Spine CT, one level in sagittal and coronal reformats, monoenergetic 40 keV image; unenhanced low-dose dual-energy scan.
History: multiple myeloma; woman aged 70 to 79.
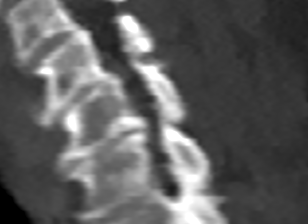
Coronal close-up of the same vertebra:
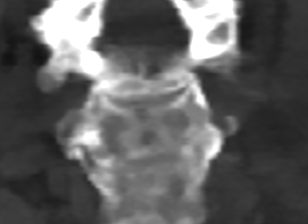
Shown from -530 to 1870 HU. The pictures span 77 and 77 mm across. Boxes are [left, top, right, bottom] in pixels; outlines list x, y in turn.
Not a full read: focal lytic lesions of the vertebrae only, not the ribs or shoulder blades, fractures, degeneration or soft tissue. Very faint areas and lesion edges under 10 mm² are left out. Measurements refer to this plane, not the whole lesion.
The pictures show the cervical and thoracic spine.
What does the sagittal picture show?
Focal lytic lesion, 9 x 6 mm, at [84, 101, 108, 138].
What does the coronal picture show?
- Focal lytic lesion, 9 x 6 mm, at [100, 116, 126, 152].
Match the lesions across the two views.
Sagittal [84, 101, 108, 138] matches coronal [100, 116, 126, 152]; AP 6 mm, transverse 7 mm, craniocaudal 9 mm.